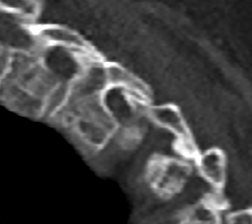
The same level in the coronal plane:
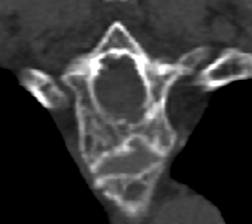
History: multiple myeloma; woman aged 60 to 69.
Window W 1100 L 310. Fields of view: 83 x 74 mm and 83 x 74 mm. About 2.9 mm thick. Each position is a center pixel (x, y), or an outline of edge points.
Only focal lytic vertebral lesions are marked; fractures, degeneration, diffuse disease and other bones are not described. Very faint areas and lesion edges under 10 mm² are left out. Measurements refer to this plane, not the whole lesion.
Two enlarged CT reformats of a vertebra, sagittal then coronal, conventional reconstruction; low-dose, no contrast.
Region: thoracic spine.
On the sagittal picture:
| Label | Size on this cut | Position |
|---|---|---|
| focal osteolytic lesion | 1.0 x 0.5 cm | outline (13, 90) (20, 90) (29, 98) (39, 100) (40, 104) (31, 110) (19, 107) (18, 103) (21, 100) (12, 93) |
| focal osteolytic lesion | 0.9 x 0.4 cm | center (89, 131) |
| focal osteolytic lesion | 0.8 x 0.5 cm | center (92, 84) |
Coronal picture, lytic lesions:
| Finding | Size | Location |
|---|---|---|
| focal osteolytic lesion | 0.5 x 0.3 cm | center (89, 142) |
| focal osteolytic lesion | 0.8 x 0.6 cm | outline (134, 182) (144, 185) (144, 190) (137, 199) (124, 199) (123, 191) |
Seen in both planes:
Sagittal center (89, 131) matches coronal center (89, 142).